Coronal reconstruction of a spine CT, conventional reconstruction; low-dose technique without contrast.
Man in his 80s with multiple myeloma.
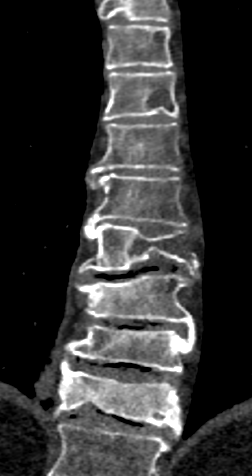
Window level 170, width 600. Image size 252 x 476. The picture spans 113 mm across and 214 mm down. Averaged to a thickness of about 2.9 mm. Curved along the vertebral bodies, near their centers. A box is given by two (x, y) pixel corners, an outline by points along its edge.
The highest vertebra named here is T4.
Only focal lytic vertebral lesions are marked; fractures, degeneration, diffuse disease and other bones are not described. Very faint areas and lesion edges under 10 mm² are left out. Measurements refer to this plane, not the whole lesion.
Vertebrae in view: T4 to L1.
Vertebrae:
T4: (99, 0)-(169, 21); T5: (105, 25)-(172, 68); T6: (104, 72)-(178, 119); T7: (92, 123)-(181, 171); T8: (87, 174)-(187, 227); T9: (79, 225)-(197, 271); T10: (79, 275)-(193, 339); T11: (68, 326)-(191, 370); T12: (59, 361)-(180, 433); L1: (49, 425)-(167, 475)
Findings:
- Lytic lesion, partly visible, at (103, 0)-(119, 12).
- Lytic lesion, 10 mm, at (153, 31)-(165, 52).
- Lytic lesion, 13 mm, at (146, 86)-(173, 111).
- Lytic lesion, 15 mm, outline (170, 130) (174, 131) (172, 147) (179, 162) (171, 162) (170, 159) (166, 157) (165, 149) (167, 147) (162, 136).
- Lytic lesion, 17 mm, at (99, 181)-(118, 214).
- Lytic lesion, 8 mm, at (159, 203)-(176, 219).
- Lytic lesion, 28 mm, outline (176, 235) (182, 235) (180, 244) (182, 248) (191, 255) (188, 260) (182, 258) (178, 254) (170, 253) (157, 246) (149, 246) (138, 255) (132, 256) (129, 254) (129, 249) (133, 241) (137, 238) (147, 242) (155, 242) (172, 238).
- Lytic lesion, 7 mm, at (166, 279)-(176, 292).
- Lytic lesion, 10 mm, at (92, 330)-(109, 350).